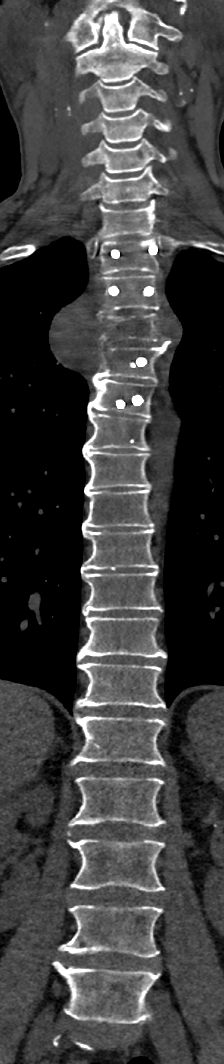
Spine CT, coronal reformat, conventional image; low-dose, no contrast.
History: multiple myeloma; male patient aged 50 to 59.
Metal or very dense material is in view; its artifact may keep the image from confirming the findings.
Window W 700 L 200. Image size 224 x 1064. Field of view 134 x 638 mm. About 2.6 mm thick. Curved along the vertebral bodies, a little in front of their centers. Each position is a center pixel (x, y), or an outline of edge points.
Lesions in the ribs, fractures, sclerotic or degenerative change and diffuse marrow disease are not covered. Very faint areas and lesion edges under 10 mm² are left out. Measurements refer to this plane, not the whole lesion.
Levels shown: C1 to L5.
Recorded lesions:
5 by 3 mm focal lytic lesion, at center (139, 154).
5 by 3 mm focal lytic lesion, at center (102, 459).
24 by 15 mm focal lytic lesion, outline (124, 496) (129, 497) (129, 507) (126, 510) (125, 517) (119, 520) (116, 515) (111, 521) (102, 520) (100, 518) (96, 519) (93, 509) (96, 506) (96, 501) (98, 499) (104, 497) (122, 499).
12 by 8 mm focal lytic lesion, at center (100, 857).
7 by 4 mm focal lytic lesion, at center (140, 919).